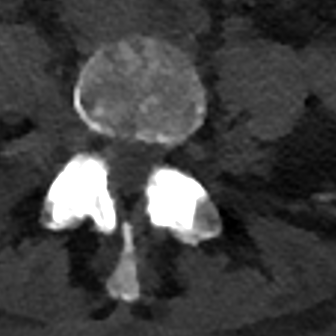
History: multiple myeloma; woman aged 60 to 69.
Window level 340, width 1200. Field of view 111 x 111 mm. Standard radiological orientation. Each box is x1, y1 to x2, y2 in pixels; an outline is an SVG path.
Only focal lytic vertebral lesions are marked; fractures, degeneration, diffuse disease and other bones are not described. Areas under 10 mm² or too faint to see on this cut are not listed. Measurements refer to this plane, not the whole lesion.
Spine CT, axial close-up, virtual monoenergetic reconstruction at 40 keV; low-dose technique without contrast.
The slice lies in the lumbar spine.
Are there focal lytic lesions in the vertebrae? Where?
Osteolytic lesion, 7 x 5 mm, at x1=80 y1=91 x2=96 y2=111. Osteolytic lesion, 7 x 6 mm, at x1=118 y1=115 x2=137 y2=133.
Total: two osteolytic lesions.